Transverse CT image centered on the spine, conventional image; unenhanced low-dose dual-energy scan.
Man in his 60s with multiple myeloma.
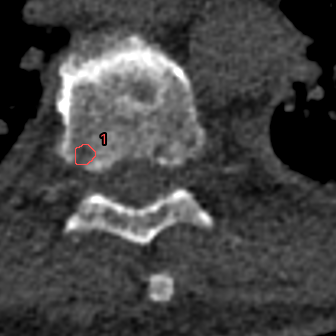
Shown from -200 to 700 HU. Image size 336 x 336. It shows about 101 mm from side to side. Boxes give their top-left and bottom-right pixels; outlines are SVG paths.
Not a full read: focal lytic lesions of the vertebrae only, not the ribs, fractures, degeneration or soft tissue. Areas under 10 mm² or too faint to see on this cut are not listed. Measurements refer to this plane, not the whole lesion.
Thoracic spine.
The vertebra's cross-section is at x1=56 y1=37 x2=211 y2=244.
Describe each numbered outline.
1. 6 mm lytic lesion, at x1=76 y1=145 x2=94 y2=163.